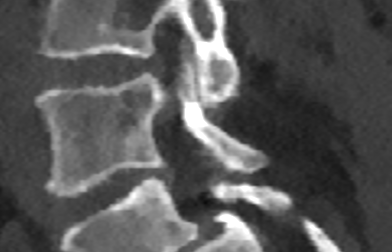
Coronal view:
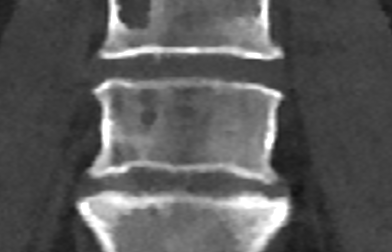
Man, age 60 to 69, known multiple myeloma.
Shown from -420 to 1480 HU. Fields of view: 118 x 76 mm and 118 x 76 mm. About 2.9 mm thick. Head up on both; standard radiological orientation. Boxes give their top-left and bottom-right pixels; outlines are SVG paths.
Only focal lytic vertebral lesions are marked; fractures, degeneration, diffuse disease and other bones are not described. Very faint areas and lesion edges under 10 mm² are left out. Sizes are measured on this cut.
Two enlarged CT reformats of a vertebra, sagittal then coronal, virtual monoenergetic reconstruction at 40 keV; non-contrast, dual-layer spectral CT.
Region: lumbar spine.
Centered on L4. Neighbors in view: L3 and L5.
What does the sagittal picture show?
- Lytic lesion, partly visible, seen as 2 separate areas, outline M119 0L163 1L155 8L147 25L143 29L134 30L124 24L120 27L113 26V15Z and outline M191 0H203L206 7L205 20L213 27L208 35L203 34L194 21Z.
- Lytic lesion, 9 by 5 mm, seen as 2 separate areas, of which the first was measured, outline M124 90H130L136 100L140 92L145 93L148 97L147 106L127 107L123 100Z and outline M119 110L135 113V122L126 132L116 129L119 124L116 114Z.
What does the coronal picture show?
- Lytic lesion, partly visible, outline M118 0H146V25L129 27L125 24L121 19V6Z.
- Lytic lesion, 12 by 5 mm, seen as 2 separate areas, of which the first was measured, outline M142 89H151L154 92L152 104L156 119L148 130L141 121V114L150 109L141 103Z and x1=110 y1=89 x2=123 y2=110.
- Lytic lesion, 6 by 4 mm, at x1=176 y1=106 x2=195 y2=118.